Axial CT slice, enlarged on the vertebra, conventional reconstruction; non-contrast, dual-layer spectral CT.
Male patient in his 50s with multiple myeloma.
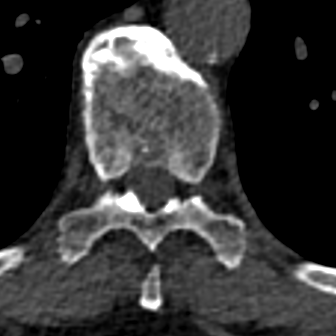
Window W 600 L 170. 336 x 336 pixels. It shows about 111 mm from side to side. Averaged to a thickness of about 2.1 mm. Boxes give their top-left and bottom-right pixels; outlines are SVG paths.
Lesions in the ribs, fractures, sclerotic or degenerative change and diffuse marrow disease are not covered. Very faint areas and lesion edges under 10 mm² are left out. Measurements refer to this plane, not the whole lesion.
Region: thoracic spine.
Levels in the slice: T9, T10 and T11.
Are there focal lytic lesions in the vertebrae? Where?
| Finding | Size | Location |
|---|---|---|
| focal osteolytic lesion | 12 x 6 mm | x1=110 y1=111 x2=141 y2=133 |